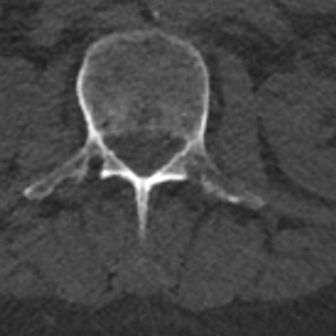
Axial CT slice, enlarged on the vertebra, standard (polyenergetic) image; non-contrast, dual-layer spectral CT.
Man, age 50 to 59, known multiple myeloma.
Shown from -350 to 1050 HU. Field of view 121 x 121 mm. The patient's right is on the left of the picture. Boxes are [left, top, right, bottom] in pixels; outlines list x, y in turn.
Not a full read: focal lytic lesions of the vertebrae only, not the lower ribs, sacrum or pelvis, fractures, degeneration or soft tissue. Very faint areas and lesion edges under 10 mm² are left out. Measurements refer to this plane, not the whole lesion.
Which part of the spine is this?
The slice lies in the lumbar spine.
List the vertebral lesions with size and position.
Osteolytic lesion, 9 x 7 mm, at [143, 36, 166, 56].